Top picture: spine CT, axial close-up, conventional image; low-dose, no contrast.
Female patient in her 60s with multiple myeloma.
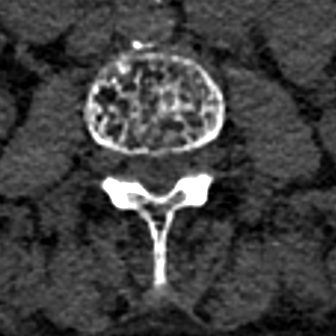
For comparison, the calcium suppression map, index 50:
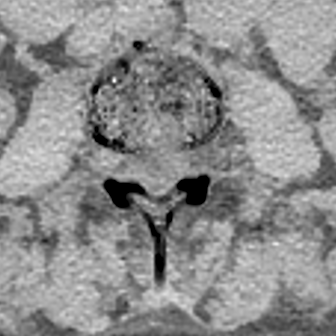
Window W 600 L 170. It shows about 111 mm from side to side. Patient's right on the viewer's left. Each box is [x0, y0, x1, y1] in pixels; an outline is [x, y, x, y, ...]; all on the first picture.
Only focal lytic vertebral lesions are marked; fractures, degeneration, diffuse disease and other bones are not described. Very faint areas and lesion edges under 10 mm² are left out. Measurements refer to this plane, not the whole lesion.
Region: lumbar spine.
The slice passes through L3.
Recorded lesions:
| Finding | Size | Location |
|---|---|---|
| focal lytic lesion | 21 x 14 mm, mean about -10 HU | in 5 parts (size of the first), outline [137, 60, 146, 62, 153, 71, 158, 71, 162, 75, 159, 79, 151, 77, 146, 80, 150, 84, 148, 90, 151, 96, 156, 99, 156, 110, 146, 123, 142, 120, 145, 104, 139, 99, 139, 82, 142, 72, 138, 70, 133, 77, 135, 90, 125, 90, 120, 82], outline [170, 65, 179, 65, 190, 79, 203, 83, 206, 89, 206, 96, 201, 101, 198, 110, 201, 121, 199, 126, 191, 126, 184, 119, 184, 113, 193, 112, 196, 109, 191, 101, 185, 102, 179, 96, 184, 79, 182, 76, 173, 78, 169, 71], outline [102, 89, 114, 89, 116, 97, 126, 101, 125, 114, 114, 103, 102, 105, 95, 98], [160, 118, 183, 132] and [107, 115, 121, 138] |